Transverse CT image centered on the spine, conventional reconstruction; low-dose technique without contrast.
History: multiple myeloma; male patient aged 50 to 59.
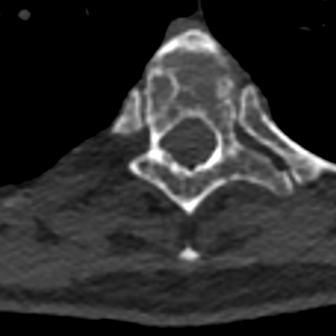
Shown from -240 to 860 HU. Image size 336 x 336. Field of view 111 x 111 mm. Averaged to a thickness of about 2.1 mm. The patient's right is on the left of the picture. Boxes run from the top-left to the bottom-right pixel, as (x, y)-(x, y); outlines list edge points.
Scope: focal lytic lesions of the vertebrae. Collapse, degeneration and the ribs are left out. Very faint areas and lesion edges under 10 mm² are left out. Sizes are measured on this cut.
Thoracic spine.
Findings:
- Focal osteolytic lesion, 16 x 10 mm, seen as 2 separate areas, of which the first was measured, outline (207, 89) (211, 89) (217, 98) (215, 107) (220, 110) (220, 122) (217, 125) (210, 117) (207, 108) (198, 102) (193, 105) (184, 105) (180, 98) (180, 93) (183, 91) (196, 94) and (153, 77)-(170, 96).